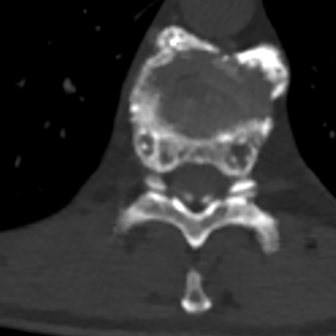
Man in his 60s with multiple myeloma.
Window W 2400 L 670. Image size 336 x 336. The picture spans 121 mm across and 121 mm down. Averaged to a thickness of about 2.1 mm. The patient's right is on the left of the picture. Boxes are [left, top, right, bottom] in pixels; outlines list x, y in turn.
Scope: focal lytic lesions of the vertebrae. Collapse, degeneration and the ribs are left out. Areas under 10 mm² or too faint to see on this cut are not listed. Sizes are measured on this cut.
Transverse CT image centered on the spine, 40 keV virtual monoenergetic image; unenhanced low-dose dual-energy scan.
The slice lies in the thoracic spine.
Recorded lesions:
| Label | Size on this cut | Position |
|---|---|---|
| focal osteolytic lesion | 9 x 6 mm | seen as 2 separate areas, of which the first was measured, [230, 143, 248, 165] and [143, 135, 150, 151] |